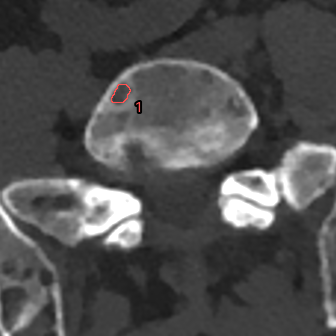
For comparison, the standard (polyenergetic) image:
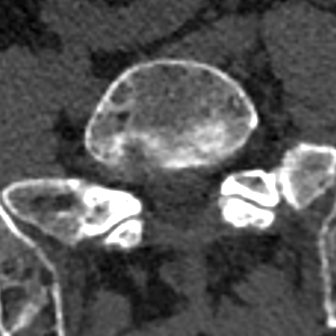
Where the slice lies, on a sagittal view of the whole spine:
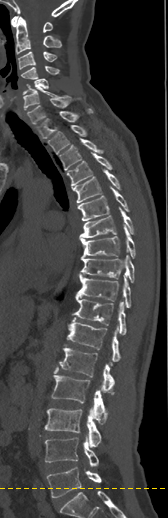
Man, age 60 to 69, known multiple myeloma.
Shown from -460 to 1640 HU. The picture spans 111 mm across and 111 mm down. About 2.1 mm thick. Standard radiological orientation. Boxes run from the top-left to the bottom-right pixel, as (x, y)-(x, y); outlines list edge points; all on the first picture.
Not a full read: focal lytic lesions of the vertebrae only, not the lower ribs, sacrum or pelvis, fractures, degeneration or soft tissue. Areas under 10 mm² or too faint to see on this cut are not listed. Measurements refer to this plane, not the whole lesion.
First image: axial CT of the spine, zoomed in, virtual monoenergetic reconstruction at 40 keV; non-contrast, dual-layer spectral CT.
The slice passes through L5.
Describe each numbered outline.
1. 7 x 4 mm focal lytic lesion, at (112, 85)-(129, 101).